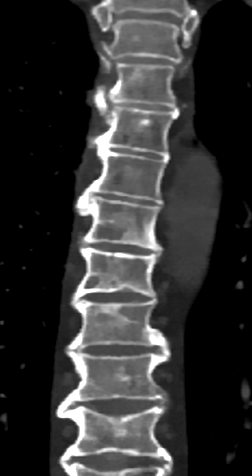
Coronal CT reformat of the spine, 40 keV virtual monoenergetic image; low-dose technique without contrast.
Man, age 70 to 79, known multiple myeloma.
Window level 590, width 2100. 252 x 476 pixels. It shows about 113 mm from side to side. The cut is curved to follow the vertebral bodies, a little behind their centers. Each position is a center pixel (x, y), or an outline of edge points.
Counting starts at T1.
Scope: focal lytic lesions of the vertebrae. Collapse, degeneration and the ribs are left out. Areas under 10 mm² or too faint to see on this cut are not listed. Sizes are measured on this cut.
Vertebrae in view: T1 to T11.
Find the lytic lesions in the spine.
12 x 5 mm focal lytic lesion, at center (156, 133). 8 x 5 mm focal lytic lesion, at center (139, 219).
Total: two focal lytic lesions. Largest: 12 x 5 mm.